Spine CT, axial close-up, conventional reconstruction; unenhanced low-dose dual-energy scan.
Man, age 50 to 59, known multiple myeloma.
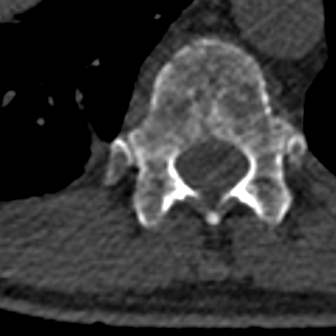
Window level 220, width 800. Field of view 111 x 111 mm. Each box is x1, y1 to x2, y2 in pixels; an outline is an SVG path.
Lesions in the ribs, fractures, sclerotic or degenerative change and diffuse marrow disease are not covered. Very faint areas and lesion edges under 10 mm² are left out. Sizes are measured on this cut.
Region: thoracic spine.
Vertebra: x1=128 y1=38 x2=292 y2=226.
Spine lesions on this image:
14 by 10 mm osteolytic lesion, outline M246 84L256 87V97L261 102V108L258 111L249 112L243 120H236L228 107L222 106L220 101L224 96L230 97L232 94L238 101H246L248 94L243 93V85Z.
Summary: one osteolytic lesion.